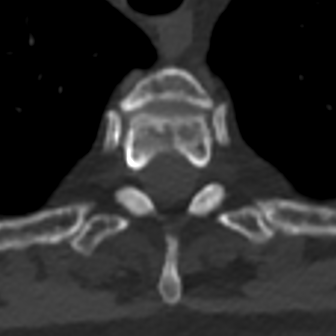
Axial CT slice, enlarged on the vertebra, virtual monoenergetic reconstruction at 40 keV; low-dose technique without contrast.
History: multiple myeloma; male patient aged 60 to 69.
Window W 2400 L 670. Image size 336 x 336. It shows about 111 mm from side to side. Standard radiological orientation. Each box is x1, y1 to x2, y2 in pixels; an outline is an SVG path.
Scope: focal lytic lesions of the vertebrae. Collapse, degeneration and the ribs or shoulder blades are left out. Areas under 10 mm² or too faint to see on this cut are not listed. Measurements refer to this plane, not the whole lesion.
Region: thoracic spine.
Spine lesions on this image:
Lytic lesion, 5 by 4 mm, at x1=179 y1=127 x2=194 y2=139.
Summary: one lytic lesion.